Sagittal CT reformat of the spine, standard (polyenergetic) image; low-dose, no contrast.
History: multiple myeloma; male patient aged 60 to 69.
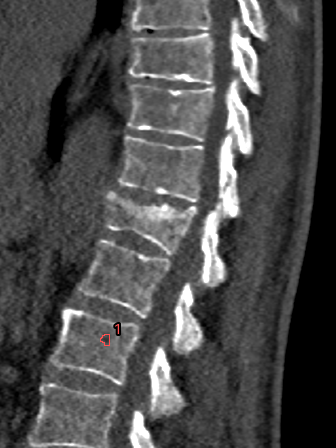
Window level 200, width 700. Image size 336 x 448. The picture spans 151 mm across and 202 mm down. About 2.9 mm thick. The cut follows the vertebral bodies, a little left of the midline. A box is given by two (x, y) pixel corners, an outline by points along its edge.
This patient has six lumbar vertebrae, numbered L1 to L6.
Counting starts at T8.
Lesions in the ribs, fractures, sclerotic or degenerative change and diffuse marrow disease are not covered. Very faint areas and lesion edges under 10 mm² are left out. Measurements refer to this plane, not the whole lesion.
Levels shown: T8 to L3.
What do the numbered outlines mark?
1. 0.4 x 0.3 cm osteolytic lesion, at (101, 335)-(108, 344).